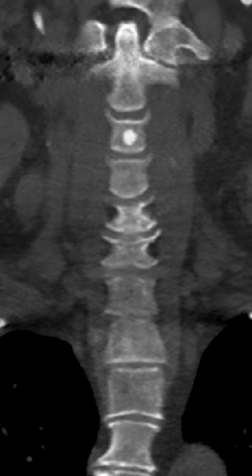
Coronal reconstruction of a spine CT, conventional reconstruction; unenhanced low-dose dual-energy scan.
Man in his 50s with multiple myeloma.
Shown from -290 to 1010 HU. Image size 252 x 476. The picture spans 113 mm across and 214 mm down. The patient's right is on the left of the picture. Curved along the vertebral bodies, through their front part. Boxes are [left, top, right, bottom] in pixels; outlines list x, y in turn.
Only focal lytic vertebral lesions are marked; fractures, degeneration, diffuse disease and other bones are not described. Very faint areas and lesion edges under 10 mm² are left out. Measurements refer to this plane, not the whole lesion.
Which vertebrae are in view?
Vertebrae in view: C1 to T4.
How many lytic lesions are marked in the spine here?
One lytic lesion.
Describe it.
Lytic lesion, 6 by 5 mm, at [124, 446, 134, 456].